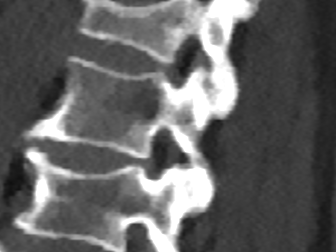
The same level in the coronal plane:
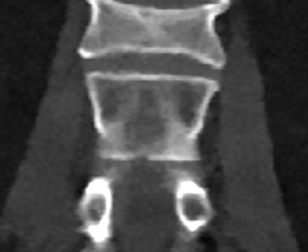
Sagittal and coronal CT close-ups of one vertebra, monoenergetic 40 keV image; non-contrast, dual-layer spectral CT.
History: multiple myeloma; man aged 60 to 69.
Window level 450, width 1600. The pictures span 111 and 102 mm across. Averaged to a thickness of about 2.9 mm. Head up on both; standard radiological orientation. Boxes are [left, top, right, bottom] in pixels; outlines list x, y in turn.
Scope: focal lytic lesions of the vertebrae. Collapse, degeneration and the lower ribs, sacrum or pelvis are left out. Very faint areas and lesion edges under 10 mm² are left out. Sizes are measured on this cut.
Thoracic and lumbar spine.
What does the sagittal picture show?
1.4 x 1.1 cm lytic lesion, outline [142, 89, 148, 89, 154, 93, 158, 100, 155, 117, 148, 122, 144, 121, 141, 113, 124, 113, 115, 103, 131, 101, 134, 93].
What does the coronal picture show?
0.9 x 0.6 cm lytic lesion, outline [108, 93, 113, 93, 118, 98, 117, 111, 111, 118, 103, 116, 103, 108, 100, 104, 101, 97].
1.2 x 0.6 cm lytic lesion, outline [182, 91, 191, 91, 198, 97, 191, 108, 193, 118, 188, 125, 180, 113, 182, 99, 180, 92].
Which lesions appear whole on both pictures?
The lesion at [115, 89, 158, 122] (sagittal) is the one at [180, 91, 198, 125] (coronal): 14 mm front to back, 6 mm side to side, 11 mm tall.